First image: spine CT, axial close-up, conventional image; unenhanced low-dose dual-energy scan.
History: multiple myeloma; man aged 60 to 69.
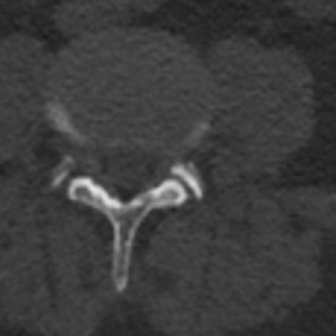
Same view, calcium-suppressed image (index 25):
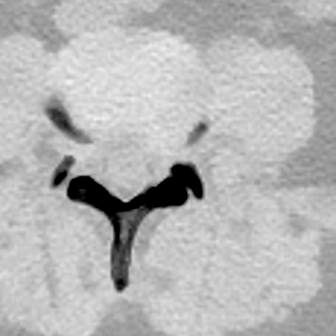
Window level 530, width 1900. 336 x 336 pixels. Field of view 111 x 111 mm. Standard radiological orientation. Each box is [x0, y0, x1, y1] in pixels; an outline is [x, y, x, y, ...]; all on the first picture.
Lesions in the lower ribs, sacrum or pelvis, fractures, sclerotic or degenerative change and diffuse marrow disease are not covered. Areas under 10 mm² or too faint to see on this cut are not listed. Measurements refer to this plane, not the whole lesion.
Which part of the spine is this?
Region: lumbar spine.
The vertebra's cross-section is at [49, 106, 203, 289].
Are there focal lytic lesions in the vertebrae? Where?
No lytic lesion is recorded on this cut.